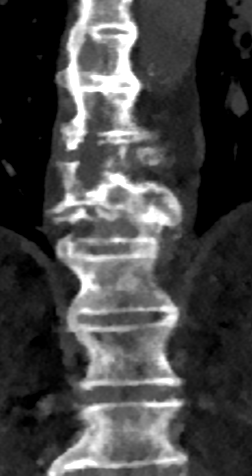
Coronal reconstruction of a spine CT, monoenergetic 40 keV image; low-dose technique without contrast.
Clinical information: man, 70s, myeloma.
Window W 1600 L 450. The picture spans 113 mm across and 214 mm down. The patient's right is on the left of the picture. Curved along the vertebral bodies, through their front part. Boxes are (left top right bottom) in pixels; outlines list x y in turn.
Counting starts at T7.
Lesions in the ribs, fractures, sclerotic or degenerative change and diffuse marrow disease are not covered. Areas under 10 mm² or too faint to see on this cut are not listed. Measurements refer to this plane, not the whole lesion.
Levels shown: T7 to L2.
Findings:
1.8 x 1.5 cm focal lytic lesion, at (78 37 117 70). 1.7 x 1.1 cm focal lytic lesion, at (86 93 111 130). Focal lytic lesion, 2.1 x 1.4 cm, seen as 3 separate areas, of which the first was measured, (75 150 113 187), (70 220 94 237) and (132 167 153 180). Focal lytic lesion, 0.4 x 0.3 cm, at (136 366 142 373).
In all, four focal lytic lesions on this image. Largest: 2.1 x 1.4 cm.